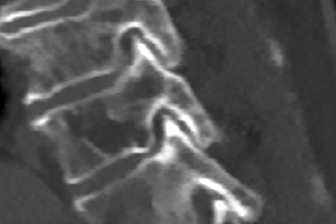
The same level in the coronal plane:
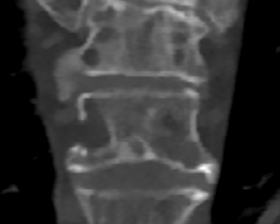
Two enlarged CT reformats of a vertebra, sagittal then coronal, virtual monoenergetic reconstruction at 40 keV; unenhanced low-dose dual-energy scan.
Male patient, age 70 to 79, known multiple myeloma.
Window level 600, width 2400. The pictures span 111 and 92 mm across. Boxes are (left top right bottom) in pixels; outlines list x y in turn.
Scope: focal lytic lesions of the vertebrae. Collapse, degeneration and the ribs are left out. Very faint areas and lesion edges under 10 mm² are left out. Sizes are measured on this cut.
Region: thoracic spine.
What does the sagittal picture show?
- 5 by 3 mm lytic lesion, at (51 67 62 81).
- 4 by 3 mm lytic lesion, at (99 33 111 43).
- 6 by 3 mm lytic lesion, at (102 11 118 21).
- 29 by 20 mm lytic lesion, outline (95 101 103 104 109 119 118 122 128 117 131 106 139 106 139 123 148 134 145 144 140 146 133 141 110 154 82 136 78 143 93 152 100 161 89 163 76 155 74 137 69 134 69 125 63 113 69 110 75 115).
- 11 by 6 mm lytic lesion, at (126 77 154 100).
- Partly shown lytic lesion, at (102 199 126 223).
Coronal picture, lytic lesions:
6 by 5 mm lytic lesion, in 2 parts (size of the first), (82 48 98 65) and (96 27 112 42).
5 by 3 mm lytic lesion, at (143 19 151 32).
5 by 3 mm lytic lesion, at (173 33 186 43).
17 by 9 mm lytic lesion, at (81 98 109 149).
20 by 13 mm lytic lesion, outline (167 112 171 113 176 120 183 120 186 130 184 142 194 145 198 150 198 158 192 166 186 165 178 158 168 156 153 145 156 138 168 136 170 133 167 128 161 126 161 117).
Partly shown lytic lesion, in 2 parts, (155 200 172 223) and (123 211 142 223).
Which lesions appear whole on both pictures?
The lesion at (51 67 62 81) (sagittal) is the one at (143 19 151 32) (coronal): 4 mm front to back, 3 mm side to side, 5 mm tall.
The lesion at (63 101 148 163) (sagittal) is the one at (81 98 109 149) (coronal): 28 mm front to back, 9 mm side to side, 21 mm tall.